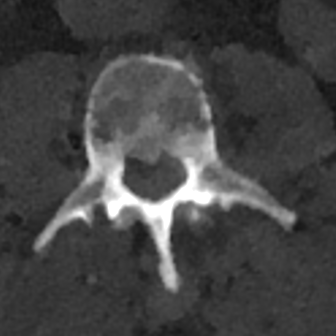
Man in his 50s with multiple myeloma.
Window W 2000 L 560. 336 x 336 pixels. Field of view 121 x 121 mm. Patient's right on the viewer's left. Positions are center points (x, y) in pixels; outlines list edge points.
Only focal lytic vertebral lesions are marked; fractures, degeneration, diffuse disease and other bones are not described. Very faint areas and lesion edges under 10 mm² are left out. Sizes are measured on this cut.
Transverse CT image centered on the spine, 40 keV virtual monoenergetic image; unenhanced low-dose dual-energy scan.
Lumbar spine.
The slice passes through L3.
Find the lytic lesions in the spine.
| Label | Size on this cut | Position |
|---|---|---|
| focal osteolytic lesion | 18 x 10 mm | outline (114, 98) (126, 100) (129, 105) (123, 115) (117, 116) (113, 120) (115, 125) (110, 131) (112, 139) (104, 143) (101, 138) (94, 135) (97, 125) (94, 113) (104, 108) |